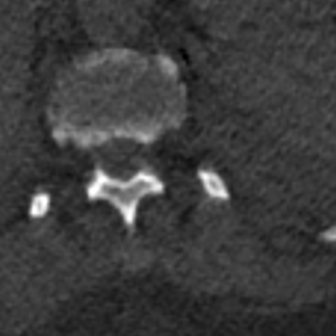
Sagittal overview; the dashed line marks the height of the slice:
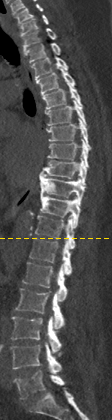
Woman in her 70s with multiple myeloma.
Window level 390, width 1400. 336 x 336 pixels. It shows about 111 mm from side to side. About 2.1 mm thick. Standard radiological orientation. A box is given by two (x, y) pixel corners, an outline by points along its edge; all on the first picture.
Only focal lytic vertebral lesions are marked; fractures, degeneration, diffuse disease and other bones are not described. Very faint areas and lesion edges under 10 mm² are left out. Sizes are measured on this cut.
First image: transverse CT image centered on the spine, conventional reconstruction; non-contrast, dual-layer spectral CT.
The slice cuts parts of T11 and T12.
The vertebra's cross-section is at (53, 117)-(179, 225).
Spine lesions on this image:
No focal lytic lesion is marked on this image.